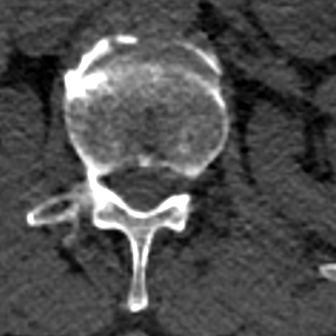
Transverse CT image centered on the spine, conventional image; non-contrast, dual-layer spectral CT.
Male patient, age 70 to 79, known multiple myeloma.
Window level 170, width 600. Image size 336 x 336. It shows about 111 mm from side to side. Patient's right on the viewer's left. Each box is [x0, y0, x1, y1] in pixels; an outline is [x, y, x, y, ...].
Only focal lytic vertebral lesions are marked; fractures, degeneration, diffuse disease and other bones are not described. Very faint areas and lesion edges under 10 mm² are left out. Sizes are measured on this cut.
Region: lumbar spine.
Vertebra: [28, 35, 227, 308].
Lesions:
No lytic lesion was outlined on this cut.